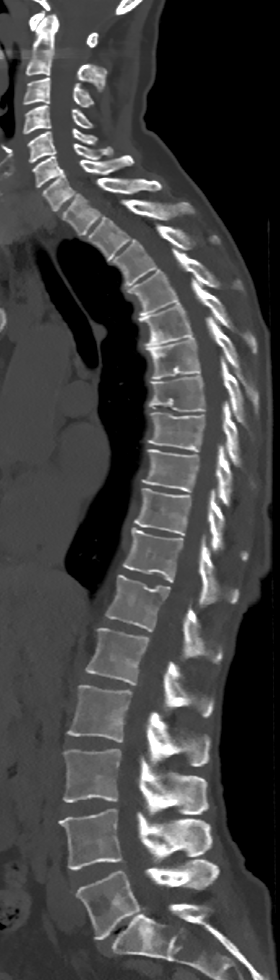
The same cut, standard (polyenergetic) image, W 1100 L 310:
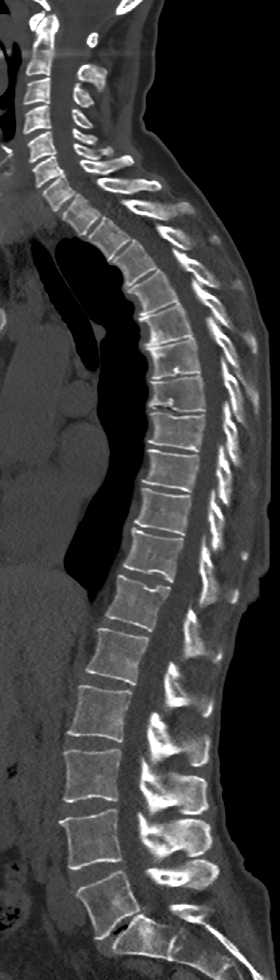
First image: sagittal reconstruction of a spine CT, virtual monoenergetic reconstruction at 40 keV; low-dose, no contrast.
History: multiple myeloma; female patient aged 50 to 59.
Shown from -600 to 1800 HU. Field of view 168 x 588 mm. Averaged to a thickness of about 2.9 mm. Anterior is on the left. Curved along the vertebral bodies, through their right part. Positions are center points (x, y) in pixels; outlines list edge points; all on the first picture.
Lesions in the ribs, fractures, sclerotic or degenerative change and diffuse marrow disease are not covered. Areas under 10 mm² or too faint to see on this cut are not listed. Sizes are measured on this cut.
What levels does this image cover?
The image shows C1 to L5.
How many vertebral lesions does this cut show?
Four osteolytic lesions.
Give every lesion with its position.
Osteolytic lesion, 11 x 8 mm, at center (168, 360).
Osteolytic lesion, 10 x 6 mm, at center (171, 394).
Osteolytic lesion, 9 x 5 mm, at center (154, 504).
Osteolytic lesion, 13 x 10 mm, at center (99, 905).